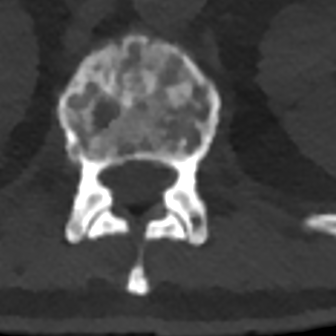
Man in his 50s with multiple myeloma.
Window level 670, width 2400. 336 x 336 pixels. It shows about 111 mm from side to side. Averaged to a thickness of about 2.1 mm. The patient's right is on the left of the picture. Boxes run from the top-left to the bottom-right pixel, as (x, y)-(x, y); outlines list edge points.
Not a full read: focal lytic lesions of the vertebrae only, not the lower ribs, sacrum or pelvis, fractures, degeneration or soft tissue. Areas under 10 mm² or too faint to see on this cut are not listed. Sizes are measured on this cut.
Axial CT of the spine, zoomed in, monoenergetic 40 keV image; unenhanced low-dose dual-energy scan.
Region: thoracic and lumbar spine.
Spine lesions on this image:
| Label | Size on this cut | Position |
|---|---|---|
| osteolytic lesion | 8 mm | (77, 126)-(89, 147) |
| osteolytic lesion | 7 mm | (126, 45)-(139, 64) |
| osteolytic lesion | 21 mm | in 2 parts (size of the first), outline (196, 88) (206, 90) (206, 103) (209, 109) (203, 119) (192, 117) (194, 126) (200, 133) (200, 143) (188, 150) (184, 136) (176, 141) (166, 139) (166, 129) (156, 127) (155, 124) (172, 117) (166, 110) (168, 108) (177, 110) (189, 102) (198, 111) (201, 104) (192, 97) and (161, 53)-(180, 84) |